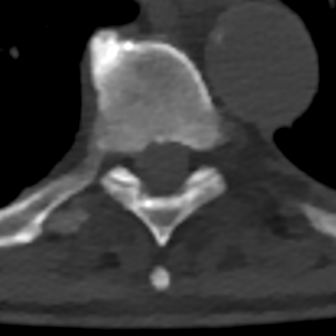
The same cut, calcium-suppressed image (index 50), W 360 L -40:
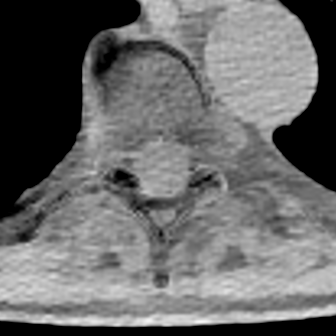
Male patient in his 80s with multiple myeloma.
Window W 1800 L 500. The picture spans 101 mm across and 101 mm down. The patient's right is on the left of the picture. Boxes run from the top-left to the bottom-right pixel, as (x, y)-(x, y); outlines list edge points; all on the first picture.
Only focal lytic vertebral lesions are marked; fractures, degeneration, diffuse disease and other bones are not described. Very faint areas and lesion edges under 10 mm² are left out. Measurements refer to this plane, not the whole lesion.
First image: axial CT slice, enlarged on the vertebra, monoenergetic 40 keV image; low-dose, no contrast.
The slice lies in the thoracic spine.
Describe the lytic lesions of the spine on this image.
No lytic lesion was outlined on this cut.